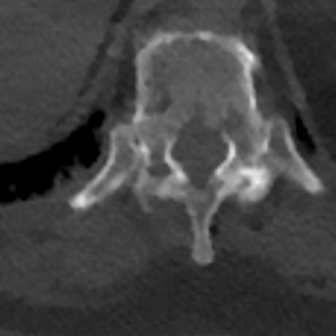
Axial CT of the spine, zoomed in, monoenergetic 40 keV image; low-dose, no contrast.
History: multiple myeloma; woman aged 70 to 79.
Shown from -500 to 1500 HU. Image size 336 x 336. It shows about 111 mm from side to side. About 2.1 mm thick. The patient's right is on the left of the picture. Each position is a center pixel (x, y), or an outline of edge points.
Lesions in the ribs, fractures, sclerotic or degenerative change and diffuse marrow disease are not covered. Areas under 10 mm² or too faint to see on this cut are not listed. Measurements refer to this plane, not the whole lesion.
Region: thoracic spine.
Levels in the slice: T10 and T11.
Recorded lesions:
8 x 6 mm osteolytic lesion, at center (158, 165).
7 x 4 mm osteolytic lesion, at center (163, 101).
6 x 5 mm osteolytic lesion, at center (234, 121).